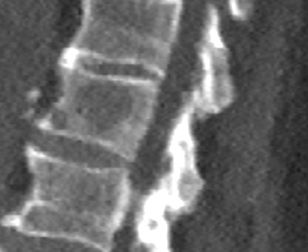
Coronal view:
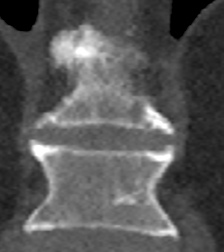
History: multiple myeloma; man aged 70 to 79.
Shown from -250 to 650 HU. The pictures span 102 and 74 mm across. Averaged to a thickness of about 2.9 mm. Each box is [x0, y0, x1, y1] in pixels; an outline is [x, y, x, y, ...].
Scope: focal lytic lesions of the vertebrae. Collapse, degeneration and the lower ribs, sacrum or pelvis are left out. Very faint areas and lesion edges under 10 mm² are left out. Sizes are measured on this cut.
Sagittal and coronal CT close-ups of one vertebra, 80 keV virtual monoenergetic image; low-dose technique without contrast.
Thoracic and lumbar spine.
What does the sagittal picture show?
| Finding | Size | Location |
|---|---|---|
| focal osteolytic lesion | partly shown | [96, 0, 128, 24] |
| focal osteolytic lesion | 0.6 x 0.5 cm | [52, 111, 66, 128] |
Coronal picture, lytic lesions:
| Label | Size on this cut | Position |
|---|---|---|
| focal osteolytic lesion | 0.5 x 0.3 cm | [76, 103, 87, 116] |
| focal osteolytic lesion | 0.5 x 0.4 cm | [128, 105, 140, 120] |
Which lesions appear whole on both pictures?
Sagittal [52, 111, 66, 128] matches coronal [128, 105, 140, 120]; AP 5 mm, transverse 4 mm, craniocaudal 6 mm.